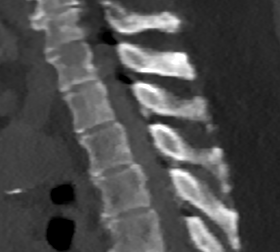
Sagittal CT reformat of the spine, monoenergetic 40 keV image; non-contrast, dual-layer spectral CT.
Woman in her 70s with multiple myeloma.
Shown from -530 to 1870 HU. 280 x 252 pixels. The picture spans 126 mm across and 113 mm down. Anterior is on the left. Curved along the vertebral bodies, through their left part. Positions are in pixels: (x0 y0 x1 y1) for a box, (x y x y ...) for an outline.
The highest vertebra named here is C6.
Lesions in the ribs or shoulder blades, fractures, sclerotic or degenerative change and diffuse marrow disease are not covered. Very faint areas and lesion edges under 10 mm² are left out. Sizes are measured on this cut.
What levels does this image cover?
The image shows C6 to T5.
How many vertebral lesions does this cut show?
Two focal lytic lesions.
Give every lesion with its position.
12 x 8 mm focal lytic lesion, at (103 185 123 203).
8 x 3 mm focal lytic lesion, at (142 225 149 241).